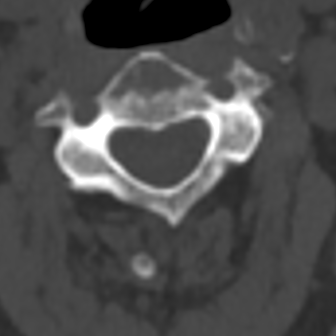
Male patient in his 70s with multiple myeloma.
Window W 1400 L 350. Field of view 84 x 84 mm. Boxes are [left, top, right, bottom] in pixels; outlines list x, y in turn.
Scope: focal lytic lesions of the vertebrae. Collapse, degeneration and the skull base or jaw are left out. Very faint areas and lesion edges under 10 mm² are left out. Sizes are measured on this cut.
Spine CT, axial close-up, conventional image; non-contrast, dual-layer spectral CT.
Cervical spine.
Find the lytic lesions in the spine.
| Label | Size on this cut | Position |
|---|---|---|
| focal lytic lesion | 17 x 8 mm, attenuation near 70 HU | [115, 60, 182, 94] |